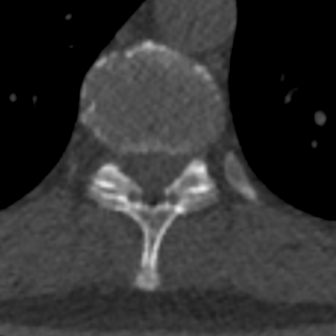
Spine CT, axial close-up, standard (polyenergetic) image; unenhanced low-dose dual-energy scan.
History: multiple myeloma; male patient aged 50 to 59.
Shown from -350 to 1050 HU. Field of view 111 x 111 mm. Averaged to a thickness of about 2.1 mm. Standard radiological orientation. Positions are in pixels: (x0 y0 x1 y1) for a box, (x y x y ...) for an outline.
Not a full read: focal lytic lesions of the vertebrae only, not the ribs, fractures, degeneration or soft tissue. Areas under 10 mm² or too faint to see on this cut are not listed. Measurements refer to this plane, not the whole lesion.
Region: thoracic spine.
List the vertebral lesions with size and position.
No focal lytic lesion is marked on this image.